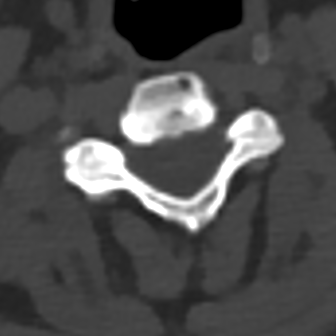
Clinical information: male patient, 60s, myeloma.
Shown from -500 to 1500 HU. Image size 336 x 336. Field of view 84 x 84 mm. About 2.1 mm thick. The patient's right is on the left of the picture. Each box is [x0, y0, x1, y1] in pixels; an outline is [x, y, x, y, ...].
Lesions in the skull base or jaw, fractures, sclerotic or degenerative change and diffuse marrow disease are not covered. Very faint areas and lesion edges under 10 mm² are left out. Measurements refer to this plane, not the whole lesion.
Axial CT slice, enlarged on the vertebra, 40 keV virtual monoenergetic image; low-dose, no contrast.
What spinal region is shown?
Cervical spine.
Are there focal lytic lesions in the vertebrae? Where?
No focal lytic lesion is marked on this image.